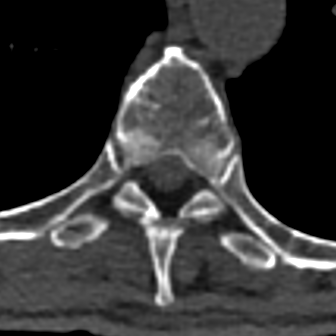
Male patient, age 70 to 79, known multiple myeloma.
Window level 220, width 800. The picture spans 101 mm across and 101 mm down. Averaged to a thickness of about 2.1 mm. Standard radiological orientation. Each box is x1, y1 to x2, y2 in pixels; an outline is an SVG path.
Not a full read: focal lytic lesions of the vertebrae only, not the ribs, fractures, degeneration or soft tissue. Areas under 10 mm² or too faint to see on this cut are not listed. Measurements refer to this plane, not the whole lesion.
Spine CT, axial close-up, standard (polyenergetic) image; low-dose, no contrast.
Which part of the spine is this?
Thoracic spine.
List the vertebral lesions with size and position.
No focal lytic lesion is marked on this image.